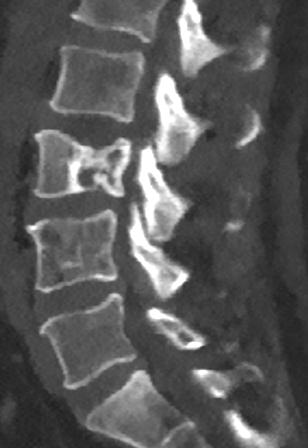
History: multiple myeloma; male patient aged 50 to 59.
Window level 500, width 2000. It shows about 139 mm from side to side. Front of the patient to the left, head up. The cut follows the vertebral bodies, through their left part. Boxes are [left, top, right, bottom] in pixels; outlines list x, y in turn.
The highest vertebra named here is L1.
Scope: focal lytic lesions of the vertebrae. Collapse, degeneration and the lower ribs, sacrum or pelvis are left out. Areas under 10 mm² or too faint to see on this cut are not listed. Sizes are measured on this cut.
Spine CT, sagittal reformat, 40 keV virtual monoenergetic image; low-dose, no contrast.
The image shows L1 to L5.
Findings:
[{"label": "focal osteolytic lesion", "size": "9 x 6 mm", "location": "in 2 parts (size of the first), [79, 170, 96, 184] and [109, 150, 119, 159]"},
{"label": "focal osteolytic lesion", "size": "10 x 7 mm", "location": "in 2 parts (size of the first), [42, 226, 60, 247] and [48, 249, 55, 264]"}]